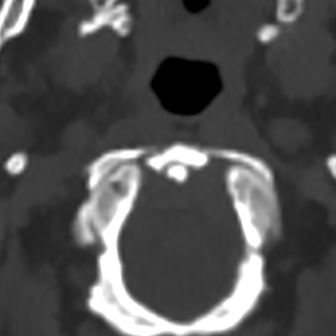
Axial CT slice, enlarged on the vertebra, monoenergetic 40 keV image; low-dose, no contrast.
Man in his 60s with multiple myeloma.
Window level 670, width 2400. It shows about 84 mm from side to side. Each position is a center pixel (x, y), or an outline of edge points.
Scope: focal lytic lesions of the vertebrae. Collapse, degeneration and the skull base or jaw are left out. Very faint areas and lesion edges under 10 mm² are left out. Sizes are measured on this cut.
Level: C1.
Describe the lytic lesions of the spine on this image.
No lytic lesion is recorded on this cut.